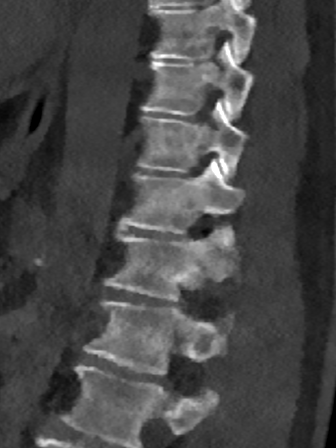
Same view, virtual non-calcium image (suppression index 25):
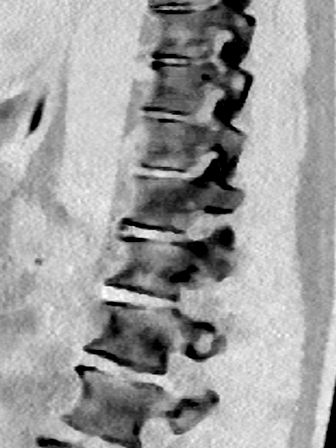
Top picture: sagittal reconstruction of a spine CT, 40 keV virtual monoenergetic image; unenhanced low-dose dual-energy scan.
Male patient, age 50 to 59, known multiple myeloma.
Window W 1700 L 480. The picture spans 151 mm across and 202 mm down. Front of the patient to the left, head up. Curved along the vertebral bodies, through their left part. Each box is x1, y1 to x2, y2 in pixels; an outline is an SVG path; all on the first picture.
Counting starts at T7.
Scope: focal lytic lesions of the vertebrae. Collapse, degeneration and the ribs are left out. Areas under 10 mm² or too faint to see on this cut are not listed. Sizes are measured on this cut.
Levels shown: T7 to L3.
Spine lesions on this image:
No lytic lesion was outlined on this cut.